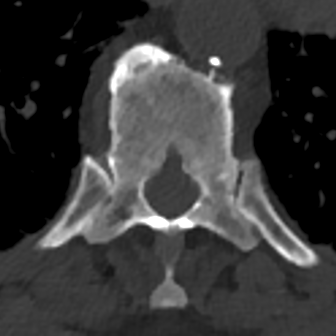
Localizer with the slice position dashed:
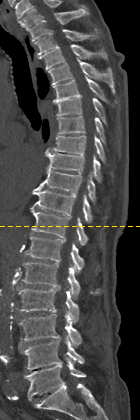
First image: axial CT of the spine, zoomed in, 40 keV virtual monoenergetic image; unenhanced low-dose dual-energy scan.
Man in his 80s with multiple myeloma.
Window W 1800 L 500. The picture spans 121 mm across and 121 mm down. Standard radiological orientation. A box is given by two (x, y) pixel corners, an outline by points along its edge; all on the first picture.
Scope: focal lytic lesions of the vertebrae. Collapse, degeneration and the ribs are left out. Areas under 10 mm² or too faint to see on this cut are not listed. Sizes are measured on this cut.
The slice cuts parts of T10 and T11.
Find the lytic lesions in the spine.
9 x 5 mm focal osteolytic lesion, at (110, 202)-(129, 223).
5 x 4 mm focal osteolytic lesion, at (217, 212)-(227, 224).